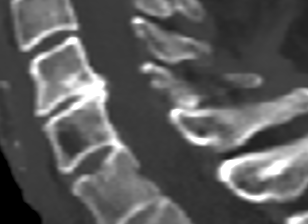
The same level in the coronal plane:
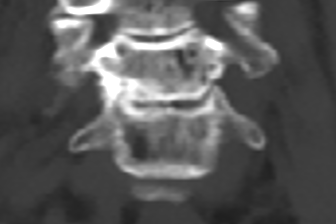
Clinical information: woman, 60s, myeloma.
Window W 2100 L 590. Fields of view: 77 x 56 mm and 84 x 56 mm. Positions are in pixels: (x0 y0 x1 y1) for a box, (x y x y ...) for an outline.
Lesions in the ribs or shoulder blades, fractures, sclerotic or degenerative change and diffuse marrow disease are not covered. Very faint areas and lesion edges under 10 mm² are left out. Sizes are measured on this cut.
Spine CT, one level in sagittal and coronal reformats, 40 keV virtual monoenergetic image; unenhanced low-dose dual-energy scan.
Cervical and thoracic spine.
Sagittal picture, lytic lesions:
0.9 x 0.6 cm focal osteolytic lesion, at (58 124 85 156).
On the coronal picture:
0.7 x 0.3 cm focal osteolytic lesion, at (175 48 193 75).
1.1 x 0.6 cm focal osteolytic lesion, at (124 124 159 159).
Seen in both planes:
The lesion at (58 124 85 156) (sagittal) is the one at (124 124 159 159) (coronal): 7 mm front to back, 9 mm side to side, 9 mm tall.